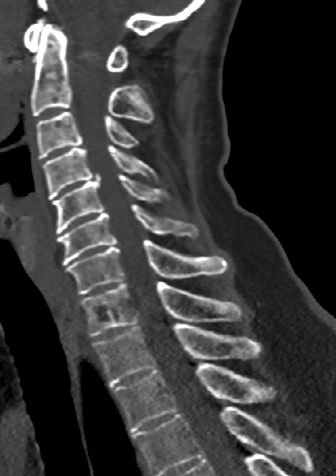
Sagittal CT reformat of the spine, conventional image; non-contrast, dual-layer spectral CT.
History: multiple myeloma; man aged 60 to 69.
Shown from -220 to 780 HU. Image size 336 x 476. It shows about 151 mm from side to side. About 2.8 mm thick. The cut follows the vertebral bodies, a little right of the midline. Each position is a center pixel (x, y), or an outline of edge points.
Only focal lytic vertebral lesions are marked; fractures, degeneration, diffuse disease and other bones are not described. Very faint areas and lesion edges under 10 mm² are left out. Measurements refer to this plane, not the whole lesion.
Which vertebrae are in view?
Levels shown: C1 to T5.
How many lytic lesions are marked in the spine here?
Four lytic lesions.
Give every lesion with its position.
- 7 x 3 mm lytic lesion, in 2 parts (size of the first), center (42, 78) and center (57, 68).
- 7 x 4 mm lytic lesion, at center (69, 208).
- 8 x 6 mm lytic lesion, at center (79, 240).
- 8 x 6 mm lytic lesion, at center (100, 313).